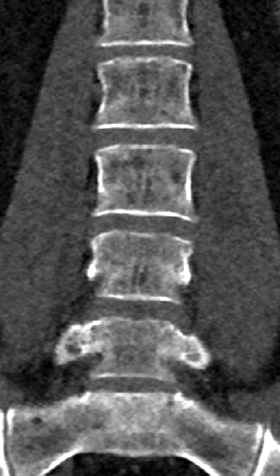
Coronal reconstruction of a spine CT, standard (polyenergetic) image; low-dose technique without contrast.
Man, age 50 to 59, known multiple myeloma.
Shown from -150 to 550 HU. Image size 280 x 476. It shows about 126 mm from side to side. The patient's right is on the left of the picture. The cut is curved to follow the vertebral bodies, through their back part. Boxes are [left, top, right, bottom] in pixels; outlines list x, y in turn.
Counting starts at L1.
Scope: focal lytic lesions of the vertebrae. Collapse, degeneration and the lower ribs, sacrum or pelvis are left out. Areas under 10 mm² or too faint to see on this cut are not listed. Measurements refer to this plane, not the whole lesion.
The image shows L1 to L5.
Recorded lesions:
Osteolytic lesion, 0.9 x 0.5 cm, at [138, 68, 149, 87]. 0.9 x 0.6 cm osteolytic lesion, at [124, 155, 144, 168]. 0.6 x 0.4 cm osteolytic lesion, at [171, 171, 180, 183]. Osteolytic lesion, 0.9 x 0.7 cm, at [132, 266, 146, 285].
Summary: four osteolytic lesions.